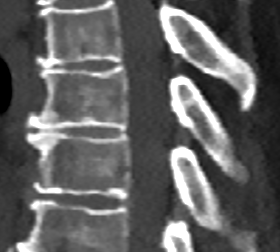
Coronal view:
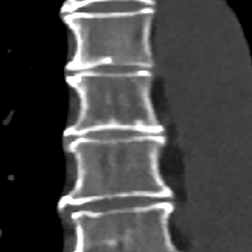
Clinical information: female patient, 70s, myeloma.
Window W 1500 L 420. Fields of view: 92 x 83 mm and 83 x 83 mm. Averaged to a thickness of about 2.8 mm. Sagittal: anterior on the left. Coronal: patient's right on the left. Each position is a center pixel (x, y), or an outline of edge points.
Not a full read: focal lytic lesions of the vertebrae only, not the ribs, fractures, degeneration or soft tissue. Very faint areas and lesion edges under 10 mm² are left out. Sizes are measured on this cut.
Spine CT, one level in sagittal and coronal reformats, 40 keV virtual monoenergetic image; non-contrast, dual-layer spectral CT.
The pictures show the thoracic spine.
The pictures are centered on T6. Also in view: T4, T5, T7 and T8.
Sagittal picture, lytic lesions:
16 by 10 mm focal osteolytic lesion, at center (71, 97).
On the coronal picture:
- 24 by 17 mm focal osteolytic lesion, at center (114, 101).
- 5 by 3 mm focal osteolytic lesion, at center (104, 161).
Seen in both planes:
Sagittal center (71, 97) matches coronal center (114, 101); AP 10 mm, transverse 22 mm, craniocaudal 17 mm.